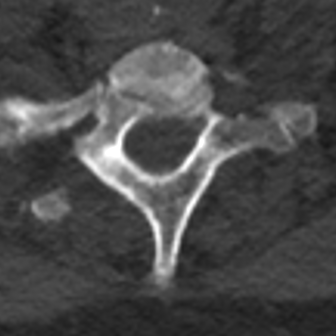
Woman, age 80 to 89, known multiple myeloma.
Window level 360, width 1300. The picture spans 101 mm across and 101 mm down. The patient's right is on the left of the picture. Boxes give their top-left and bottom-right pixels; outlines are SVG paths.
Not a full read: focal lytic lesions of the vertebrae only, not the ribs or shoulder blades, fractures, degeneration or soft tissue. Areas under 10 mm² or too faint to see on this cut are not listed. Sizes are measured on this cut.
Spine CT, axial close-up, conventional image; low-dose, no contrast.
The slice lies in the cervical and thoracic spine.
Levels in the slice: C7, T1 and T2.
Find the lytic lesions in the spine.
No lytic lesion is recorded on this cut.